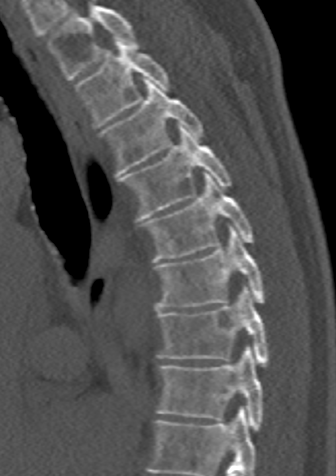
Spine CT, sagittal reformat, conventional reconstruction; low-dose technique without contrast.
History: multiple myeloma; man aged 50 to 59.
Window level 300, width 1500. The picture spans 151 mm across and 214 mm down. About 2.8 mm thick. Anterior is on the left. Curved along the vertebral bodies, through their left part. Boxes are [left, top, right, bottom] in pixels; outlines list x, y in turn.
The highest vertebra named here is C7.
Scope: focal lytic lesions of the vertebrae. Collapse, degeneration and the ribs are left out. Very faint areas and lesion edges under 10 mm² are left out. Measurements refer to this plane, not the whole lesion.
Vertebrae in view: C7 to T9.
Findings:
16 mm focal lytic lesion, at [57, 34, 91, 63]. 7 mm focal lytic lesion, at [125, 89, 136, 100]. 7 mm focal lytic lesion, at [147, 181, 157, 193]. Focal lytic lesion, 8 mm, at [178, 178, 190, 194]. Focal lytic lesion, 6 mm, at [201, 343, 208, 354]. 7 mm focal lytic lesion, at [219, 311, 227, 326]. 5 mm focal lytic lesion, at [162, 462, 171, 468]. 6 mm focal lytic lesion, at [190, 457, 196, 469].
Summary: eight focal lytic lesions. Largest: 16 mm.